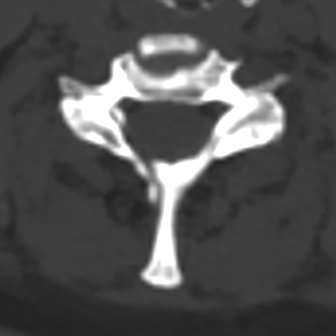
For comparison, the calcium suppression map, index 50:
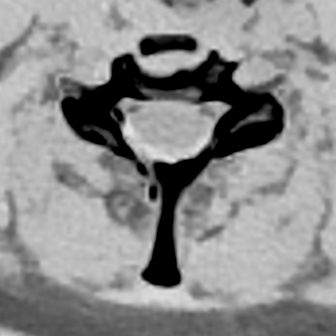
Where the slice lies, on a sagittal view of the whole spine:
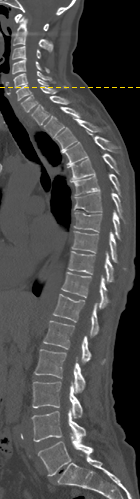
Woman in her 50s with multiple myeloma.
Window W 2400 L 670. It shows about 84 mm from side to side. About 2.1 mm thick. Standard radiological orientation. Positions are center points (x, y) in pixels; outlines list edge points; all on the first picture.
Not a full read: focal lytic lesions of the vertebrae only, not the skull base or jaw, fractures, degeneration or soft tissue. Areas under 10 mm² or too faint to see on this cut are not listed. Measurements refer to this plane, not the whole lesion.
Top picture: axial CT of the spine, zoomed in, virtual monoenergetic reconstruction at 40 keV; low-dose technique without contrast.
The slice cuts parts of C5, C6 and C7.
Recorded lesions:
No focal lytic lesion is marked on this image.